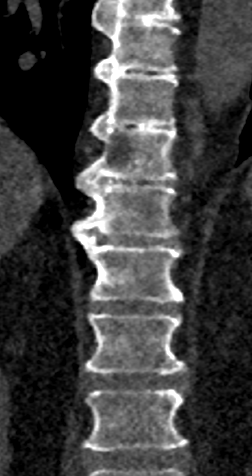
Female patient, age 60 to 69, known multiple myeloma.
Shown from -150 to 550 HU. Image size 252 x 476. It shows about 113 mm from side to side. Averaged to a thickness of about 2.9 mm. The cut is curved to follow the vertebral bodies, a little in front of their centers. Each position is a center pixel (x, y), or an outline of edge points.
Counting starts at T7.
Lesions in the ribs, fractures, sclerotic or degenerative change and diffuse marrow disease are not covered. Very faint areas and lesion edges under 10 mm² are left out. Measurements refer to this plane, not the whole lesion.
Spine CT, coronal reformat, conventional image; non-contrast, dual-layer spectral CT.
Levels shown: T7 to L3.
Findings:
Osteolytic lesion, 15 by 12 mm, at center (120, 147).
In all, one osteolytic lesion on this image.